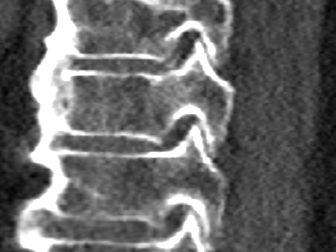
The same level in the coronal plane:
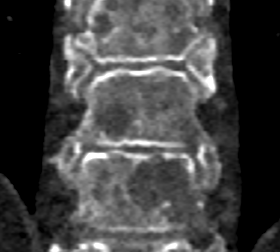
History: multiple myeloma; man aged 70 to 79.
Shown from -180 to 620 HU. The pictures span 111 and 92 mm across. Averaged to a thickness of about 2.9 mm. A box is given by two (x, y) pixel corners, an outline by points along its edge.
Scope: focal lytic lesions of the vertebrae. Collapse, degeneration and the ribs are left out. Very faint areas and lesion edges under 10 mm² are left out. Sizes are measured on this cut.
Sagittal and coronal CT close-ups of one vertebra, standard (polyenergetic) image; low-dose technique without contrast.
Region: thoracic spine.
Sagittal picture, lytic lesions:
- Focal osteolytic lesion, 19 x 12 mm, at (129, 2)-(184, 38).
- Focal osteolytic lesion, 12 x 10 mm, outline (130, 76) (149, 82) (143, 94) (143, 110) (141, 111) (128, 93) (115, 92) (115, 87) (121, 85).
- Focal osteolytic lesion, 11 x 4 mm, at (64, 157)-(93, 173).
- Focal osteolytic lesion, 9 x 8 mm, at (64, 187)-(87, 211).
- Focal osteolytic lesion, 15 x 10 mm, at (121, 159)-(158, 196).
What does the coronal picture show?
Focal osteolytic lesion, 8 x 6 mm, seen as 2 separate areas, of which the first was measured, (92, 15)-(111, 35) and (106, 0)-(117, 9).
Focal osteolytic lesion, 5 x 3 mm, at (172, 38)-(185, 46).
Focal osteolytic lesion, 12 x 10 mm, at (94, 101)-(129, 135).
Focal osteolytic lesion, 25 x 19 mm, outline (160, 159) (177, 160) (182, 165) (188, 189) (197, 199) (194, 217) (189, 223) (168, 219) (164, 211) (170, 202) (166, 199) (157, 198) (146, 209) (136, 202) (138, 197) (133, 191) (133, 177) (142, 164) (155, 165).
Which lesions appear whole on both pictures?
Sagittal (115, 76)-(149, 111) matches coronal (94, 101)-(129, 135); AP 11 mm, transverse 12 mm, craniocaudal 12 mm.